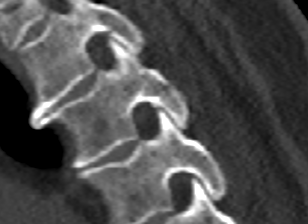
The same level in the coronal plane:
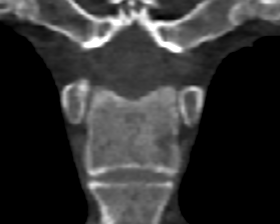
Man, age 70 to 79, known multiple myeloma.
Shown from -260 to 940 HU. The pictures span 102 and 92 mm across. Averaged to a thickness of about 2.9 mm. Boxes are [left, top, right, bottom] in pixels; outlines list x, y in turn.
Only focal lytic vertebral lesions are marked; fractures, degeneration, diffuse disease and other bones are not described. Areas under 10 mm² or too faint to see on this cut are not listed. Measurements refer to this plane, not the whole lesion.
Two enlarged CT reformats of a vertebra, sagittal then coronal, standard (polyenergetic) image; low-dose, no contrast.
The pictures show the thoracic spine.
Centered on T3. Also in view: T1, T2, T4 and T5.
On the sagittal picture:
5 x 4 mm focal lytic lesion, at [94, 118, 108, 132].
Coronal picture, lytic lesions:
6 x 4 mm focal lytic lesion, at [158, 133, 175, 148].
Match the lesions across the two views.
The lesion at [94, 118, 108, 132] (sagittal) is the one at [158, 133, 175, 148] (coronal): 5 mm front to back, 6 mm side to side, 5 mm tall.